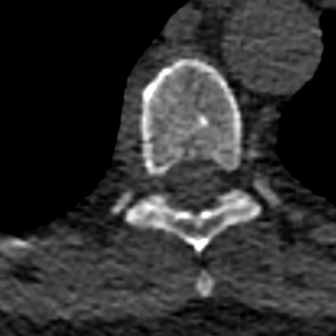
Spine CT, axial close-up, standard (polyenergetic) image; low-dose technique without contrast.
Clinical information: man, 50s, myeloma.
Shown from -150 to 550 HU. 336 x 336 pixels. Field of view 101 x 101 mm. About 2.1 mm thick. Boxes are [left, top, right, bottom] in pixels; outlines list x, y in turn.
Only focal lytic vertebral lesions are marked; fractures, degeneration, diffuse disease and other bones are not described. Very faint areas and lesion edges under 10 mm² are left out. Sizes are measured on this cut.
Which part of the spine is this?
Region: thoracic spine.
Vertebra: [126, 59, 259, 250].
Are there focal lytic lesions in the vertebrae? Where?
No lytic lesion is recorded on this cut.